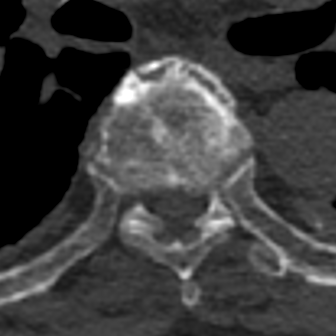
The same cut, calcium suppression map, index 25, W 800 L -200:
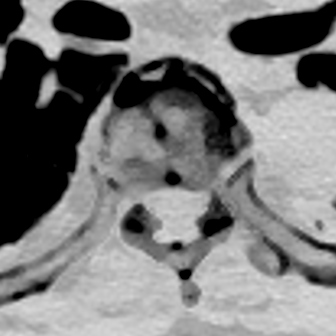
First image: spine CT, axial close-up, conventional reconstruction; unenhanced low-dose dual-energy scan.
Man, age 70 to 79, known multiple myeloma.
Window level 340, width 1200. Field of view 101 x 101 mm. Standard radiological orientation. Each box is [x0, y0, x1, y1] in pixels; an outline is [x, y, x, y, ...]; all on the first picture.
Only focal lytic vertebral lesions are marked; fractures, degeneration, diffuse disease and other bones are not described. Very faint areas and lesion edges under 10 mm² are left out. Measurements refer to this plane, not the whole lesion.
The slice lies in the thoracic spine.
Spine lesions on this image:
No focal lytic lesion is marked on this image.